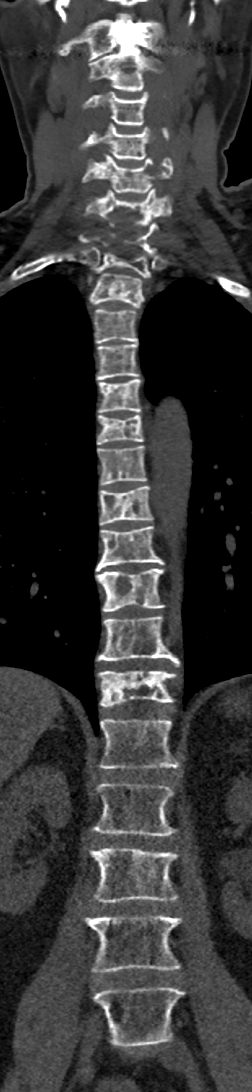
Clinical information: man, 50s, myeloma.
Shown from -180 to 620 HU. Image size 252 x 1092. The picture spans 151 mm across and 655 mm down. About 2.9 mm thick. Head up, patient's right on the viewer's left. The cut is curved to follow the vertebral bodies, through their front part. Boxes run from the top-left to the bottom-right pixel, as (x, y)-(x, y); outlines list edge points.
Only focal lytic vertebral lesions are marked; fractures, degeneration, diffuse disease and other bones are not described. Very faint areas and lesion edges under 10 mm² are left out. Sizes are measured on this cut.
Coronal reconstruction of a spine CT, conventional image; low-dose, no contrast.
Vertebrae in view: C1 to L5.
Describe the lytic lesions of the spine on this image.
| Label | Size on this cut | Position |
|---|---|---|
| osteolytic lesion | 12 x 10 mm | (118, 57)-(136, 74) |
| osteolytic lesion | 6 x 5 mm | (118, 113)-(125, 120) |
| osteolytic lesion | 4 x 3 mm | (125, 171)-(131, 176) |
| osteolytic lesion | 6 x 4 mm | (142, 166)-(149, 174) |
| osteolytic lesion | 5 x 3 mm | (108, 198)-(113, 204) |
| osteolytic lesion | 26 x 20 mm | seen as 4 separate areas, of which the first was measured, outline (117, 207) (126, 207) (130, 209) (137, 207) (143, 217) (134, 220) (133, 224) (135, 226) (147, 227) (147, 231) (139, 234) (134, 240) (126, 238) (117, 240) (118, 235) (113, 231) (114, 222) (110, 220) (108, 216) (108, 214), (118, 253)-(143, 269), (126, 245)-(139, 250) and (100, 244)-(115, 252) |
| osteolytic lesion | 7 x 5 mm | seen as 2 separate areas, of which the first was measured, (103, 276)-(113, 284) and (100, 290)-(107, 297) |
| osteolytic lesion | 13 x 6 mm | (127, 278)-(136, 298) |
| osteolytic lesion | 6 x 5 mm | (98, 314)-(106, 322) |
| osteolytic lesion | 10 x 6 mm | seen as 2 separate areas, of which the first was measured, (106, 352)-(121, 362) and (105, 364)-(121, 372) |
| osteolytic lesion | 10 x 5 mm | seen as 2 separate areas, of which the first was measured, (106, 399)-(121, 407) and (108, 390)-(121, 396) |
| osteolytic lesion | 6 x 4 mm | (124, 428)-(131, 437) |
| osteolytic lesion | 9 x 6 mm | (104, 495)-(113, 508) |
| osteolytic lesion | 8 x 4 mm | (132, 501)-(138, 513) |
| osteolytic lesion | 13 x 9 mm | seen as 2 separate areas, of which the first was measured, (114, 545)-(134, 559) and (108, 537)-(115, 547) |
| osteolytic lesion | 12 x 9 mm | (116, 576)-(131, 595) |
| osteolytic lesion | 7 x 5 mm | (136, 593)-(143, 604) |
| osteolytic lesion | 5 x 3 mm | (141, 575)-(149, 580) |
| osteolytic lesion | 5 x 3 mm | (112, 634)-(116, 641) |
| osteolytic lesion | 14 x 5 mm | (121, 627)-(129, 649) |
| osteolytic lesion | 18 x 14 mm | (132, 626)-(154, 654) |
| osteolytic lesion | 17 x 7 mm | (123, 685)-(150, 698) |
| osteolytic lesion | 13 x 6 mm | (112, 807)-(123, 827) |
| osteolytic lesion | 4 x 3 mm | (124, 790)-(130, 795) |
| osteolytic lesion | 8 x 5 mm | (106, 925)-(114, 938) |
| osteolytic lesion | 25 x 9 mm | outline (149, 923) (157, 931) (157, 934) (159, 936) (159, 938) (156, 941) (157, 952) (154, 955) (154, 963) (152, 964) (150, 963) (150, 957) (152, 954) (149, 949) (149, 939) (151, 937) (149, 935) (146, 935) (144, 932) |
| osteolytic lesion | 14 x 8 mm | (110, 998)-(123, 1021) |